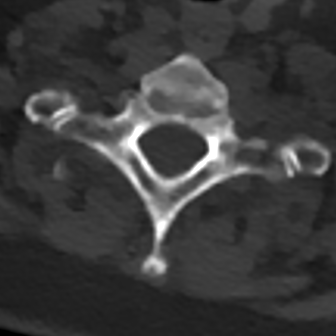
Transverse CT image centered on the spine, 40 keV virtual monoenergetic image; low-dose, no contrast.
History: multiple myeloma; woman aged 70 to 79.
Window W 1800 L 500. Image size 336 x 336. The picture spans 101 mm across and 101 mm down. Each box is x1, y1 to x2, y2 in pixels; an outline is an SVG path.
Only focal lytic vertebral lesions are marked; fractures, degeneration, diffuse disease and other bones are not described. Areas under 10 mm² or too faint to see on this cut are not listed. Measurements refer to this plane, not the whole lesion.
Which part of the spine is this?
Cervical and thoracic spine.
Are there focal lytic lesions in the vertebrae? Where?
No lytic lesion is recorded on this cut.